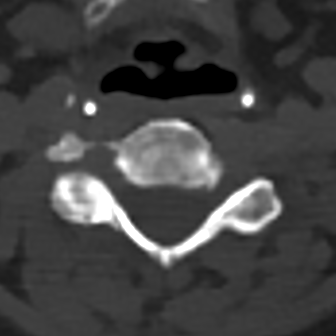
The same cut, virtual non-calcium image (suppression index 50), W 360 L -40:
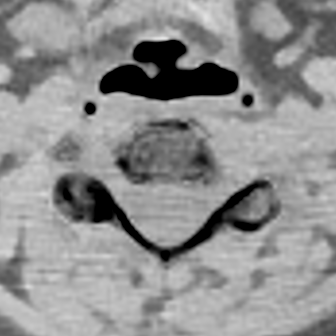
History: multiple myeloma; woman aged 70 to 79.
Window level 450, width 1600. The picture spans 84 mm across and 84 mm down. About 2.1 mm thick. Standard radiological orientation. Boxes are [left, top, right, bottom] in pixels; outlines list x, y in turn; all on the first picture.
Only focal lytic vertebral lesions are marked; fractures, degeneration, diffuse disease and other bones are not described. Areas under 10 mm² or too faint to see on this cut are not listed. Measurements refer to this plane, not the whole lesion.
Top picture: axial CT of the spine, zoomed in, 40 keV virtual monoenergetic image; unenhanced low-dose dual-energy scan.
The slice lies in the cervical spine.
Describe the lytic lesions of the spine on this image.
No lytic lesion is recorded on this cut.